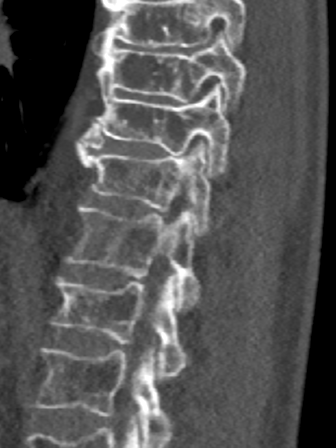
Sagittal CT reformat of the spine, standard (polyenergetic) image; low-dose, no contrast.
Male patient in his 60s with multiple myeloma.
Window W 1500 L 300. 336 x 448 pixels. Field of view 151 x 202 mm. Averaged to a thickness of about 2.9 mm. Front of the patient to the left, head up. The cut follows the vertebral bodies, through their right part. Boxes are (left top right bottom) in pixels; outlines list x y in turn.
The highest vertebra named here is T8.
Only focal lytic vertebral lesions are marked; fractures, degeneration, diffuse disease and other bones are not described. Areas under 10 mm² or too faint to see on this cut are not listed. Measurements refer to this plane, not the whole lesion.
Vertebrae in view: T8 to L3.
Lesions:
| Finding | Size | Location |
|---|---|---|
| osteolytic lesion | 35 by 15 mm | outline (144 6 147 9 145 14 147 19 154 7 173 8 174 16 177 19 184 20 195 30 202 29 205 33 197 35 195 40 187 42 180 32 171 32 168 26 163 24 161 26 162 39 138 38 131 33 128 21) |
| osteolytic lesion | 26 by 16 mm | seen as 2 separate areas, of which the first was measured, outline (130 54 140 57 152 56 158 63 170 67 175 78 169 88 154 87 155 83 151 79 141 88 132 88 125 84 120 77 120 65) and (179 62 191 95) |
| osteolytic lesion | 32 by 14 mm | outline (124 104 158 109 165 113 173 112 187 126 184 136 180 142 175 142 166 130 168 116 164 115 159 118 156 112 152 113 150 128 156 130 158 134 149 136 140 127 139 130 136 130 127 118 121 117 118 113 118 110) |
| osteolytic lesion | 11 by 9 mm | seen as 2 separate areas, of which the first was measured, (105 160 128 180) and outline (152 169 161 174 161 179 154 187 146 188 145 191 150 196 147 197 144 194 136 193 138 184) |
| osteolytic lesion | 21 by 13 mm | seen as 2 separate areas, of which the first was measured, (118 228 154 267) and (99 221 120 246) |
| osteolytic lesion | 12 by 6 mm | (71 296 87 320) |
| osteolytic lesion | 15 by 12 mm | (103 293 135 319) |
| osteolytic lesion | 23 by 13 mm | (65 363 115 392) |
| osteolytic lesion | partly visible | (36 439 59 447) |